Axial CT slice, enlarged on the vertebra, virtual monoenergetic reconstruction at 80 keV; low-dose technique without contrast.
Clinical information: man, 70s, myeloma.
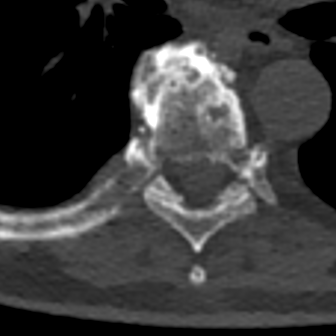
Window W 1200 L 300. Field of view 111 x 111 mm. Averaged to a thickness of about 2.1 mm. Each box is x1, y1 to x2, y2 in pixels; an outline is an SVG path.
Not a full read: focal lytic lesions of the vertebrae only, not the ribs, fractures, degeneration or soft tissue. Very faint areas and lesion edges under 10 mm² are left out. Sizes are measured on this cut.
The slice lies in the thoracic spine.
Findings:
6 x 5 mm focal osteolytic lesion, at x1=230 y1=149 x2=246 y2=163.
Summary: one focal osteolytic lesion.